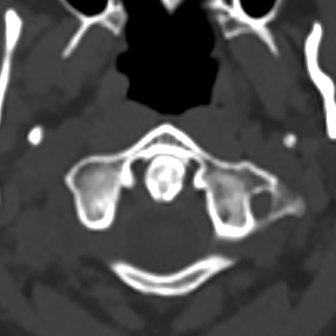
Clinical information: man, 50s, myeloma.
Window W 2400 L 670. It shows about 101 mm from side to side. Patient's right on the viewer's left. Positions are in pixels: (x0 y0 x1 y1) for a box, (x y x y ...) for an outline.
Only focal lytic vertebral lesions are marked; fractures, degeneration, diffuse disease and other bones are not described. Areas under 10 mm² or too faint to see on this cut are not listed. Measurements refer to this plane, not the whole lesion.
Axial CT of the spine, zoomed in, virtual monoenergetic reconstruction at 40 keV; low-dose, no contrast.
The slice cuts parts of C1 and C2.
Findings:
No focal lytic lesion is marked on this image.